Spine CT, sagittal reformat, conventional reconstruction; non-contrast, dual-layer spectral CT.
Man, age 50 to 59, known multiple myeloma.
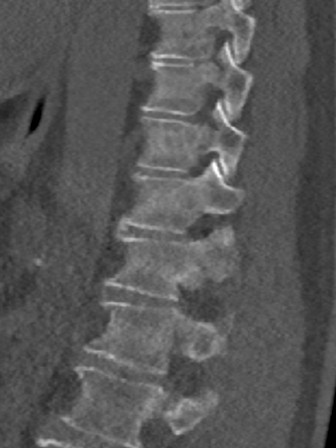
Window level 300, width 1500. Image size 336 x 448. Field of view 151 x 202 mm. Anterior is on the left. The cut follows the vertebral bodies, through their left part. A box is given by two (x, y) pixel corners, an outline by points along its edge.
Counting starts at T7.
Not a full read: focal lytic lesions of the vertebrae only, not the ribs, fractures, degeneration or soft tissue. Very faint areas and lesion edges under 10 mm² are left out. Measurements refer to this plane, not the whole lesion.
The image shows T7 to L3.
Findings:
No lytic lesion is recorded on this cut.